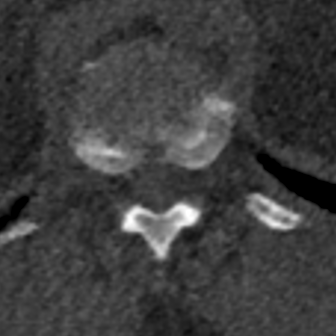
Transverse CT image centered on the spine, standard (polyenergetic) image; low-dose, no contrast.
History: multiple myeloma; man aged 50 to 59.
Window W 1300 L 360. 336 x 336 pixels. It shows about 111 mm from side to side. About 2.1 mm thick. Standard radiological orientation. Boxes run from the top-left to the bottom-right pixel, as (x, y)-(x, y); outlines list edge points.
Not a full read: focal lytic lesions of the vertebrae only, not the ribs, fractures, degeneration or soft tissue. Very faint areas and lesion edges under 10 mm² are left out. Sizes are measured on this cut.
Region: thoracic spine.
Vertebra: (74, 94)-(234, 259).
Lesions:
No lytic lesion was outlined on this cut.